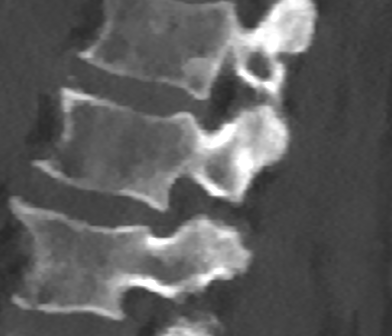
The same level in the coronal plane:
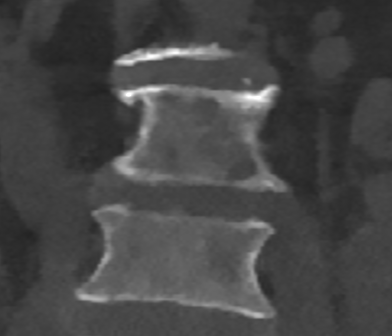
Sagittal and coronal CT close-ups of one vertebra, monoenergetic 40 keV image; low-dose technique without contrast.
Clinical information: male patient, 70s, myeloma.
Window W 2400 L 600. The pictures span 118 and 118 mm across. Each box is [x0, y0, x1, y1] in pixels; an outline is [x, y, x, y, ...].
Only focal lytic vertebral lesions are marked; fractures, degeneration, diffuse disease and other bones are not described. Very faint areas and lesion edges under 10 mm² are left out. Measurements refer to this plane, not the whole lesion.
Region: thoracic and lumbar spine.
The pictures are centered on L2. Neighbors in view: T12, L1, L3 and L4.
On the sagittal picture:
0.8 x 0.6 cm focal lytic lesion, seen as 2 separate areas, of which the first was measured, [103, 35, 126, 61] and [120, 0, 135, 19]. 1.0 x 0.7 cm focal lytic lesion, at [58, 153, 83, 177].
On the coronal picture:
1.0 x 0.7 cm focal lytic lesion, at [225, 155, 256, 179].
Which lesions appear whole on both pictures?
Sagittal [58, 153, 83, 177] matches coronal [225, 155, 256, 179]; AP 8 mm, transverse 9 mm, craniocaudal 7 mm.